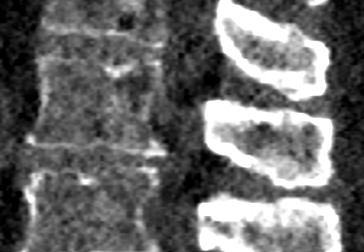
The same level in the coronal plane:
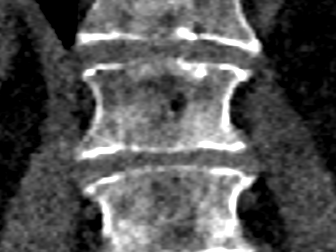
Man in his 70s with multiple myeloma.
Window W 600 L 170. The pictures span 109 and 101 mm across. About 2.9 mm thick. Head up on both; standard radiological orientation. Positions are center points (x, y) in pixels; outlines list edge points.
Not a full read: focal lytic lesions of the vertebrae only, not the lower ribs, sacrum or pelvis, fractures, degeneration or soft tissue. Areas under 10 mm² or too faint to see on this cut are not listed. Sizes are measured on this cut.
Two enlarged CT reformats of a vertebra, sagittal then coronal, conventional reconstruction; low-dose technique without contrast.
Region: thoracic and lumbar spine.
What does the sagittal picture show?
Lytic lesion, 13 x 9 mm, outline (144, 67) (148, 69) (151, 87) (139, 98) (134, 107) (126, 88) (115, 83) (129, 74) (140, 75).
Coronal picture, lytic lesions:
Lytic lesion, 14 x 8 mm, outline (164, 74) (170, 74) (179, 82) (177, 90) (186, 97) (186, 105) (182, 110) (172, 110) (163, 95) (145, 85) (146, 82) (156, 81).
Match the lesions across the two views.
Sagittal center (133, 87) matches coronal center (165, 92); AP 11 mm, transverse 12 mm, craniocaudal 12 mm.